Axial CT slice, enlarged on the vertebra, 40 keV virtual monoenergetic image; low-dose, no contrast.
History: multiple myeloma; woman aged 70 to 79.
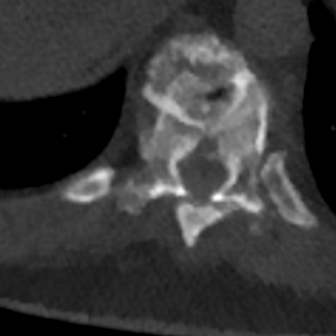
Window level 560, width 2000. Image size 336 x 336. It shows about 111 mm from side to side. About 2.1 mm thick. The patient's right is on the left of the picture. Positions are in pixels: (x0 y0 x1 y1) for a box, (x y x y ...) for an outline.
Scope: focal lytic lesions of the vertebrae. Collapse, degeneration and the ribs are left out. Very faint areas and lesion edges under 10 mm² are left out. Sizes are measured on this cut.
Region: thoracic spine.
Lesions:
| Label | Size on this cut | Position |
|---|---|---|
| osteolytic lesion | 16 mm | outline (178 51 191 65 197 63 218 65 218 74 214 78 198 76 185 67 178 73 174 67 174 63 179 60 176 54) |
| osteolytic lesion | 6 mm | (239 170 249 186) |